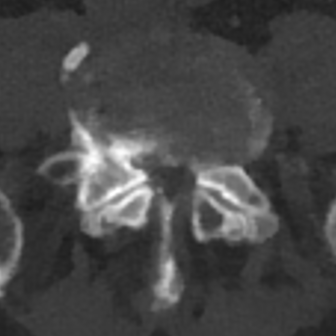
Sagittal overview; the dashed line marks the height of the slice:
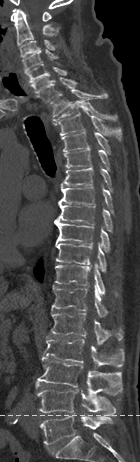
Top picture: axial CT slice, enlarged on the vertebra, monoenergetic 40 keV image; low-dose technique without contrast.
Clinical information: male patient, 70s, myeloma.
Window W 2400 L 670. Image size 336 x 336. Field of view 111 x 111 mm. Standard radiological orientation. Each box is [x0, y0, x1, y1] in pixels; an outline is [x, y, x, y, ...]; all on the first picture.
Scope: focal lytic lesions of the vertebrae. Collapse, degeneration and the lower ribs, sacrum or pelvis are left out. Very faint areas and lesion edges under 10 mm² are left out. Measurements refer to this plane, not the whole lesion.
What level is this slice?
The slice cuts parts of L4 and L5.
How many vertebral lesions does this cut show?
One osteolytic lesion.
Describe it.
- Osteolytic lesion, 7 by 6 mm, at [202, 208, 220, 228].